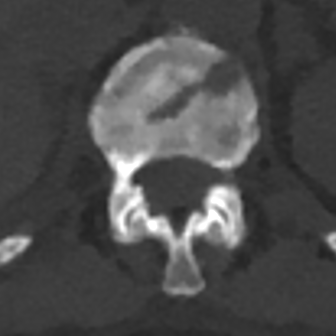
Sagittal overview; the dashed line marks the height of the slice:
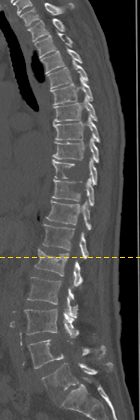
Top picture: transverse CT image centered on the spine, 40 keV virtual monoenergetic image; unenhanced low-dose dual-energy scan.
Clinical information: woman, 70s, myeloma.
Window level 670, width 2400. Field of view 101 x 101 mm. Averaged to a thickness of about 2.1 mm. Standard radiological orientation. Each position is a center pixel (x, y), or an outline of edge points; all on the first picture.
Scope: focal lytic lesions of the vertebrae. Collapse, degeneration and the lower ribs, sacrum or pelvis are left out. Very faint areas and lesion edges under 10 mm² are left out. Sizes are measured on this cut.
The slice cuts parts of T12 and L1.
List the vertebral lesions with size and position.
[{"label": "osteolytic lesion", "size": "11 x 8 mm", "location": "center (222, 75)"}]